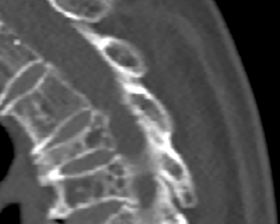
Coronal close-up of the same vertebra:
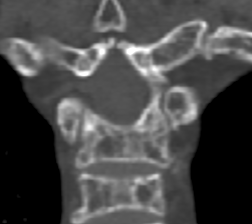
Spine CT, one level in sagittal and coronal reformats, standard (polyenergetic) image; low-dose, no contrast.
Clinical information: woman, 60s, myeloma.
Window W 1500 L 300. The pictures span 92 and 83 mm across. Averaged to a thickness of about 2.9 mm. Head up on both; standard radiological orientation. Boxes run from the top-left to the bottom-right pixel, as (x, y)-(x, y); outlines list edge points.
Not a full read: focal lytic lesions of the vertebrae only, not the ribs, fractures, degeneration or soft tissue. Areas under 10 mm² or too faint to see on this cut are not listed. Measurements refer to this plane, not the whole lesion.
The pictures show the thoracic spine.
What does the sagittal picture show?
Focal lytic lesion, partly visible, at (0, 61)-(7, 75).
Focal lytic lesion, 6 mm, seen as 2 separate areas, of which the first was measured, (50, 85)-(66, 99) and (41, 102)-(52, 114).
Focal lytic lesion, 6 mm, at (85, 129)-(99, 145).
Focal lytic lesion, 12 mm, at (67, 177)-(102, 205).
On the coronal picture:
- Focal lytic lesion, 8 mm, at (97, 136)-(117, 155).
- Focal lytic lesion, 6 mm, at (147, 147)-(160, 159).
- Focal lytic lesion, 10 mm, seen as 2 separate areas, of which the first was measured, outline (88, 180) (95, 182) (95, 189) (98, 193) (106, 191) (109, 194) (106, 204) (92, 210) (88, 205) (92, 195) (87, 188) and (138, 185)-(151, 200).
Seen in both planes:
Sagittal (85, 129)-(99, 145) matches coronal (97, 136)-(117, 155); AP 5 mm, transverse 7 mm, craniocaudal 6 mm.